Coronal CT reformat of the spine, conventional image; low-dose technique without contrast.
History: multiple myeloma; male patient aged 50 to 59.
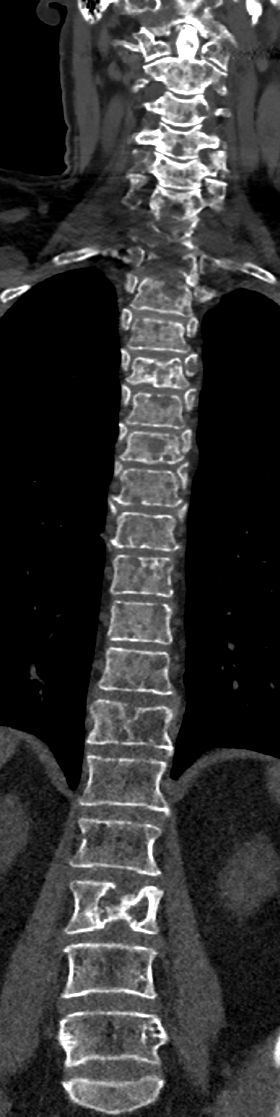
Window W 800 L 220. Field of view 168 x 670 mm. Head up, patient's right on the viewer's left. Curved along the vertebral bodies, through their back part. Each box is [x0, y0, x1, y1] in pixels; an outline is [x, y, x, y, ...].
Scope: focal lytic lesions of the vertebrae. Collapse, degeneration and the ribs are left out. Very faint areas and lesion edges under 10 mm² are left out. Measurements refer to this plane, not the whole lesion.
Levels shown: C1 to L5.
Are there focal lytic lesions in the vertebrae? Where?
Osteolytic lesion, 8 by 2 mm, at [190, 65, 196, 77].
Osteolytic lesion, 9 by 4 mm, at [204, 63, 211, 78].
Osteolytic lesion, 8 by 6 mm, at [196, 105, 207, 115].
Osteolytic lesion, 8 by 6 mm, at [172, 143, 182, 154].
Osteolytic lesion, 68 by 54 mm, seen as 2 separate areas, of which the first was measured, outline [163, 197, 181, 204, 183, 214, 174, 218, 189, 222, 178, 240, 190, 249, 181, 257, 189, 259, 191, 269, 189, 273, 178, 270, 184, 283, 176, 286, 183, 292, 173, 301, 176, 307, 173, 309, 165, 308, 171, 298, 163, 291, 163, 280, 144, 276, 137, 284, 138, 277, 132, 271, 126, 273, 124, 286, 117, 288, 101, 272, 107, 268, 106, 261, 116, 267, 132, 262, 134, 251, 140, 256, 135, 261, 140, 266, 145, 251, 139, 245, 130, 246, 126, 250, 128, 255, 120, 256, 104, 242, 141, 227, 141, 221, 159, 232, 155, 222, 165, 205] and [192, 196, 199, 207].
Osteolytic lesion, 7 by 5 mm, at [137, 318, 145, 328].
Osteolytic lesion, 10 by 7 mm, seen as 2 separate areas, of which the first was measured, [142, 364, 155, 375] and [158, 370, 167, 375].
Osteolytic lesion, 16 by 7 mm, at [151, 396, 176, 407].
Osteolytic lesion, 6 by 4 mm, at [174, 418, 181, 425].
Osteolytic lesion, 17 by 12 mm, seen as 2 separate areas, of which the first was measured, outline [143, 435, 156, 438, 165, 442, 162, 450, 155, 454, 157, 457, 156, 459, 152, 458, 153, 454, 148, 450, 148, 446, 146, 443, 140, 438] and [164, 455, 170, 460].
Osteolytic lesion, 7 by 5 mm, seen as 2 separate areas, of which the first was measured, [132, 496, 141, 503] and [124, 488, 129, 496].
Osteolytic lesion, 12 by 5 mm, at [165, 483, 176, 499].
Osteolytic lesion, 14 by 8 mm, at [120, 521, 134, 543].
Osteolytic lesion, 7 by 4 mm, at [149, 519, 158, 526].
Osteolytic lesion, 11 by 6 mm, seen as 5 separate areas, of which the first was measured, [132, 575, 146, 590], [163, 561, 170, 574], [128, 560, 139, 565], [145, 567, 150, 574] and [129, 570, 136, 575].
Osteolytic lesion, 6 by 4 mm, at [117, 603, 123, 611].
Osteolytic lesion, 5 by 3 mm, at [127, 632, 134, 637].
Osteolytic lesion, 13 by 9 mm, at [151, 604, 165, 624].
Osteolytic lesion, 11 by 6 mm, at [114, 678, 130, 687].
Osteolytic lesion, 7 by 4 mm, at [125, 656, 132, 665].
Osteolytic lesion, 12 by 9 mm, seen as 2 separate areas, of which the first was measured, [150, 655, 167, 670] and [145, 676, 153, 687].
Osteolytic lesion, 8 by 5 mm, at [99, 722, 106, 735].
Osteolytic lesion, 22 by 8 mm, outline [114, 707, 118, 709, 117, 716, 121, 720, 122, 724, 118, 730, 121, 731, 122, 729, 124, 729, 126, 731, 126, 740, 119, 740, 114, 737, 114, 723, 112, 720, 113, 714, 110, 711, 111, 708].
Osteolytic lesion, 23 by 20 mm, seen as 2 separate areas, of which the first was measured, outline [146, 711, 160, 711, 165, 714, 162, 717, 162, 743, 157, 744, 152, 739, 144, 741, 140, 738, 136, 738, 133, 734, 132, 723, 140, 714] and [125, 705, 135, 716].
Osteolytic lesion, 16 by 7 mm, at [125, 774, 150, 785].
Osteolytic lesion, 16 by 7 mm, at [86, 832, 111, 843].
Osteolytic lesion, 5 by 3 mm, at [99, 824, 106, 829].
Osteolytic lesion, 14 by 10 mm, seen as 4 separate areas, of which the first was measured, [99, 889, 119, 909], [129, 899, 147, 921], [109, 921, 128, 926] and [101, 912, 106, 918].
Osteolytic lesion, 6 by 4 mm, at [75, 955, 82, 964].
Osteolytic lesion, 8 by 6 mm, at [137, 982, 148, 991].
Osteolytic lesion, 12 by 4 mm, at [106, 1022, 113, 1041].